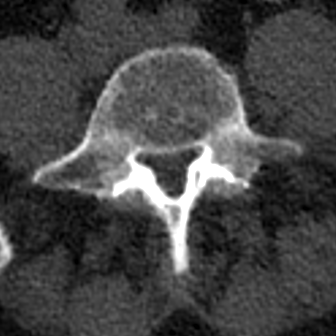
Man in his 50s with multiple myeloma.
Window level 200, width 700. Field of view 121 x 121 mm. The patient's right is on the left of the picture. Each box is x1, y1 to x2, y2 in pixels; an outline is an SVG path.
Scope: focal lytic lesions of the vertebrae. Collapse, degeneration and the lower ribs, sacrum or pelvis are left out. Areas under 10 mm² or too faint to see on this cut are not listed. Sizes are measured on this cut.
Transverse CT image centered on the spine, monoenergetic 80 keV image; low-dose technique without contrast.
The slice lies in the lumbar spine.
The slice passes through L5.
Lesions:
1.1 x 0.6 cm focal osteolytic lesion, at x1=60 y1=161 x2=88 y2=178. 1.0 x 0.6 cm focal osteolytic lesion, at x1=178 y1=124 x2=204 y2=139.
Total: two focal osteolytic lesions.